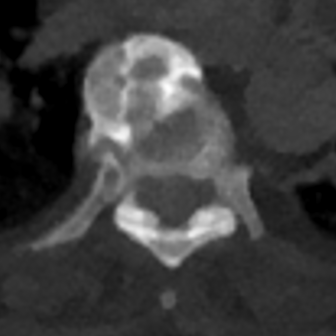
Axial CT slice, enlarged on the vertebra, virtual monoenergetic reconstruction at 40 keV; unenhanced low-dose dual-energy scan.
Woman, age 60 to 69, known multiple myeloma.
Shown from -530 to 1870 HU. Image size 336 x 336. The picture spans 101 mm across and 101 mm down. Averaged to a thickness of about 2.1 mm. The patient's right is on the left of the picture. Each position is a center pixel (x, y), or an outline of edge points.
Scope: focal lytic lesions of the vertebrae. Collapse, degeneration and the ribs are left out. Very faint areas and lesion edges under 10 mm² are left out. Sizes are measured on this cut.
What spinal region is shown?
Thoracic spine.
The slice cuts parts of T7 and T8.
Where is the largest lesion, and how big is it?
10 x 6 mm lytic lesion, outline (153, 56) (161, 59) (165, 67) (164, 73) (154, 73) (146, 77) (136, 77) (131, 73) (137, 62).